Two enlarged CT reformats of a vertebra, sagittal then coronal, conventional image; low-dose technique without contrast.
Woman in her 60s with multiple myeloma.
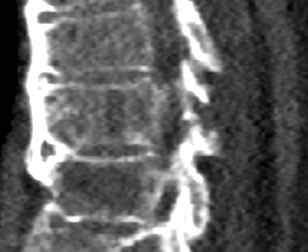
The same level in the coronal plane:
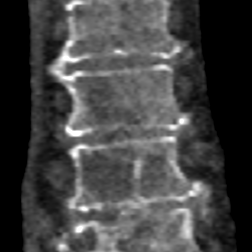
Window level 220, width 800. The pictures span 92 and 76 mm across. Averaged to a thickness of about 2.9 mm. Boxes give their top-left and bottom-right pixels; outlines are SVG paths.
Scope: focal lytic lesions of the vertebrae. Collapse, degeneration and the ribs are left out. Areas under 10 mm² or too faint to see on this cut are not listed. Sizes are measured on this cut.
Thoracic spine.
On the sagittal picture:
Osteolytic lesion, 13 mm, at x1=105 y1=90 x2=124 y2=131.
Osteolytic lesion, 25 mm, outline M74 162L136 169L140 178L139 205L131 212L112 213L105 206L97 209L76 192L65 190L63 171Z.
Osteolytic lesion, partly visible, at x1=125 y1=240 x2=156 y2=251.
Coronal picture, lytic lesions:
Osteolytic lesion, 9 mm, at x1=68 y1=5 x2=98 y2=20.
Osteolytic lesion, 14 mm, at x1=82 y1=77 x2=110 y2=118.
Osteolytic lesion, 18 mm, seen as 2 separate areas, of which the first was measured, x1=82 y1=151 x2=133 y2=201 and x1=141 y1=155 x2=164 y2=194.
Osteolytic lesion, partly visible, at x1=69 y1=231 x2=94 y2=251.
Osteolytic lesion, 7 mm, at x1=134 y1=221 x2=153 y2=238.
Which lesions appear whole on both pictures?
Sagittal x1=105 y1=90 x2=124 y2=131 matches coronal x1=82 y1=77 x2=110 y2=118; AP 6 mm, transverse 8 mm, craniocaudal 12 mm.